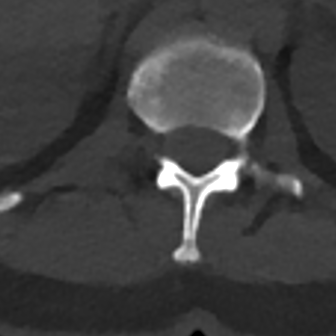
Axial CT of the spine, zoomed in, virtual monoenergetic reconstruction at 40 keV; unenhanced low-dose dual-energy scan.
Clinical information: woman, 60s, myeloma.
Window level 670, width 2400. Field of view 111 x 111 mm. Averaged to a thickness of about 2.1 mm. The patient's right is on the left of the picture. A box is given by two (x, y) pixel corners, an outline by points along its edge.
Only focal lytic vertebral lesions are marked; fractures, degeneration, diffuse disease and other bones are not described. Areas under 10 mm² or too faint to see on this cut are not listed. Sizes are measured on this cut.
Lumbar spine.
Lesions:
No lytic lesion is recorded on this cut.